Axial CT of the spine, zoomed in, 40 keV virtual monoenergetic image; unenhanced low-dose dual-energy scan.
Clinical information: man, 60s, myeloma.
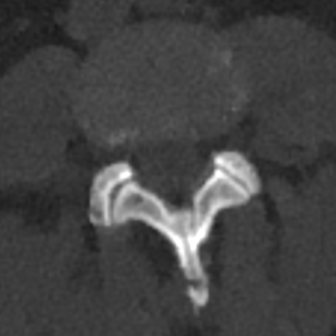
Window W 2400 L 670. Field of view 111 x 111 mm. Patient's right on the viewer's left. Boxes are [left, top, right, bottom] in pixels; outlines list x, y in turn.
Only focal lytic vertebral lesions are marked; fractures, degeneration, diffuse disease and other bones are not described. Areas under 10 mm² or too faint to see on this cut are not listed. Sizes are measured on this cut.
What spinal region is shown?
Region: lumbar spine.
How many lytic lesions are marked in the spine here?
No lytic lesion was outlined on this cut.